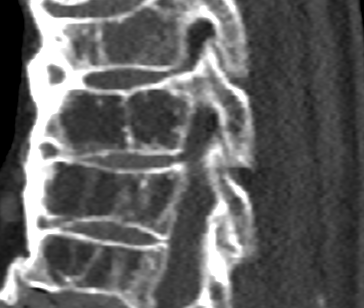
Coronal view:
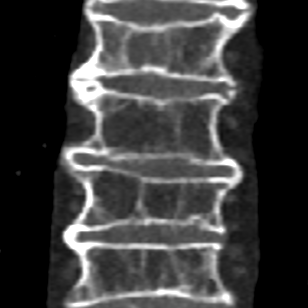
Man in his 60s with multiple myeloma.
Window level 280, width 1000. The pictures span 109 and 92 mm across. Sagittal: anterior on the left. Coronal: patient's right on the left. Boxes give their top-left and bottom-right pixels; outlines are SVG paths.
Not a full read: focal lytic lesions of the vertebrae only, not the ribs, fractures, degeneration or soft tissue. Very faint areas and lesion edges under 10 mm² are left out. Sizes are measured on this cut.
Sagittal and coronal CT close-ups of one vertebra, standard (polyenergetic) image; low-dose technique without contrast.
Thoracic spine.
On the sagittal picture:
[{"label": "lytic lesion", "size": "22 by 13 mm", "location": "seen as 2 separate areas, of which the first was measured, outline M144 10L155 12L175 28L165 30L162 37L148 35L146 44L127 62L109 60L102 27L109 23H123Z and x1=76 y1=37 x2=94 y2=55"},
{"label": "lytic lesion", "size": "36 by 18 mm", "location": "outline M155 89L179 101L173 108L177 121L170 130L175 142L168 146L155 139L144 142L126 124L120 129L123 147L94 139L70 140L63 115L76 103L77 96L91 95L96 105H103L106 96H117L124 117L129 119L131 97L146 96Z"},
{"label": "lytic lesion", "size": "27 by 15 mm", "location": "seen as 2 separate areas, of which the first was measured, outline M60 164L81 166L93 174L104 172L118 179L130 178L136 182L137 190L131 193L125 186L107 214L54 212L50 207L53 203L50 187L56 180Z and outline M164 176L172 180V190L166 197L162 210L150 219L136 217V214L150 206L154 183Z"},
{"label": "lytic lesion", "size": "15 by 13 mm", "location": "seen as 3 separate areas, of which the first was measured, outline M54 238H62L73 243L81 242L91 247V255L88 261L82 264L81 270L77 274L64 275L58 282L53 279L47 262V246Z, outline M109 248L114 255L107 278L101 286L87 285L86 276L90 269L102 259V255Z and x1=128 y1=251 x2=140 y2=270"}]
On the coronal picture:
[{"label": "lytic lesion", "size": "18 by 9 mm", "location": "seen as 3 separate areas, of which the first was measured, outline M195 27H214L216 31L208 42L199 47L202 53L194 68L185 65L182 72L172 70L171 62L180 55L175 41L182 40L187 32Z, outline M136 33L148 35L160 59L158 62H143L136 66L129 62L127 41Z and outline M104 23H108L114 33L121 29L124 31L120 46L113 52L106 51V42L102 35Z"},
{"label": "lytic lesion", "size": "24 by 14 mm", "location": "seen as 2 separate areas, of which the first was measured, outline M131 102L151 105L172 121L175 150H168L161 144H143L139 150L106 145L102 135L103 122L109 114Z and outline M185 103H201L205 106L209 120L206 124L209 131L207 156H201L189 149L181 140L180 114L177 109Z"},
{"label": "lytic lesion", "size": "16 by 12 mm", "location": "seen as 3 separate areas, of which the first was measured, outline M104 171L132 177L137 182L134 214L123 218H113L108 214L93 187V180Z, outline M153 183L179 186L176 207L169 218L151 215L145 205V190Z and outline M202 185L212 189V205L209 210L185 212L188 187L199 188Z"},
{"label": "lytic lesion", "size": "15 by 12 mm", "location": "seen as 4 separate areas, of which the first was measured, outline M104 249L115 250L127 262L128 273L140 278L132 289L126 290L117 286L113 292L99 290L96 256Z, outline M150 251H162L166 254L155 284L150 283L145 277Z, outline M189 249L198 251L202 256L198 266H191L178 258L179 251Z and x1=193 y1=275 x2=215 y2=293"}]